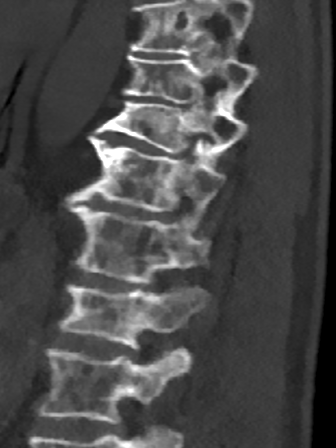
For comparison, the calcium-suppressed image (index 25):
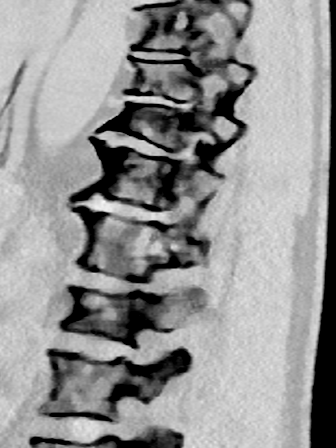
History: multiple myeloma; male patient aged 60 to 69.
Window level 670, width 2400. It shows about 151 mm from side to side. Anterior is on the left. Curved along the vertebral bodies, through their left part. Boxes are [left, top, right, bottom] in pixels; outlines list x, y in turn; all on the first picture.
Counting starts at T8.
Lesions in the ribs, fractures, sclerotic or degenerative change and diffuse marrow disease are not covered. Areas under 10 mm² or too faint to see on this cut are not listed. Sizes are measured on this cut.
Top picture: sagittal reconstruction of a spine CT, 40 keV virtual monoenergetic image; unenhanced low-dose dual-energy scan.
Levels shown: T8 to L3.
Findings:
[{"label": "focal osteolytic lesion", "size": "0.8 x 0.4 cm", "location": "seen as 2 separate areas, of which the first was measured, [175, 12, 185, 27] and [173, 39, 184, 47]"},
{"label": "focal osteolytic lesion", "size": "0.7 x 0.4 cm", "location": "seen as 2 separate areas, of which the first was measured, [160, 66, 169, 80] and [182, 88, 191, 99]"},
{"label": "focal osteolytic lesion", "size": "0.8 x 0.4 cm", "location": "[139, 122, 150, 136]"},
{"label": "focal osteolytic lesion", "size": "1.0 x 0.7 cm", "location": "[214, 119, 235, 135]"},
{"label": "focal osteolytic lesion", "size": "2.1 x 1.2 cm", "location": "seen as 3 separate areas, of which the first was measured, outline [146, 160, 155, 162, 157, 164, 157, 169, 153, 174, 147, 173, 144, 176, 132, 177, 133, 194, 123, 195, 123, 189, 114, 177, 128, 175, 134, 168, 143, 164], [143, 190, 152, 203] and [123, 156, 137, 164]"},
{"label": "focal osteolytic lesion", "size": "1.0 x 0.5 cm", "location": "[95, 246, 107, 267]"},
{"label": "focal osteolytic lesion", "size": "1.1 x 0.8 cm", "location": "outline [106, 221, 121, 222, 122, 228, 120, 233, 111, 238, 102, 236, 101, 230, 106, 224]"},
{"label": "focal osteolytic lesion", "size": "2.2 x 1.6 cm", "location": "outline [145, 226, 152, 229, 148, 242, 150, 244, 158, 242, 165, 255, 160, 253, 145, 253, 138, 257, 139, 260, 144, 261, 146, 264, 141, 274, 137, 274, 136, 265, 134, 263, 136, 258, 127, 252, 127, 242, 132, 238, 133, 239, 130, 242, 135, 243, 135, 239, 140, 235, 140, 232]"},
{"label": "focal osteolytic lesion", "size": "1.2 x 0.5 cm", "location": "seen as 2 separate areas, of which the first was measured, [84, 297, 109, 307] and [102, 309, 115, 319]"},
{"label": "focal osteolytic lesion", "size": "2.4 x 1.1 cm", "location": "seen as 3 separate areas, of which the first was measured, outline [117, 366, 120, 367, 121, 372, 119, 379, 111, 383, 107, 394, 98, 399, 107, 406, 106, 411, 102, 413, 89, 408, 88, 395, 92, 386, 102, 375], outline [68, 377, 72, 377, 74, 381, 83, 380, 82, 404, 73, 403, 71, 393, 64, 390, 64, 381] and [82, 365, 91, 374]"}]